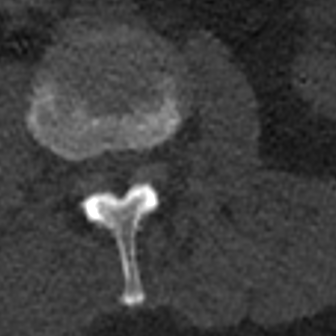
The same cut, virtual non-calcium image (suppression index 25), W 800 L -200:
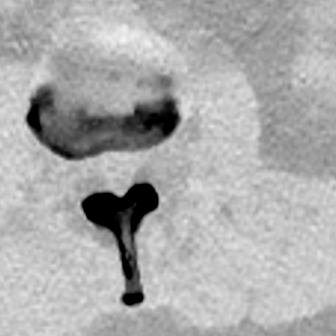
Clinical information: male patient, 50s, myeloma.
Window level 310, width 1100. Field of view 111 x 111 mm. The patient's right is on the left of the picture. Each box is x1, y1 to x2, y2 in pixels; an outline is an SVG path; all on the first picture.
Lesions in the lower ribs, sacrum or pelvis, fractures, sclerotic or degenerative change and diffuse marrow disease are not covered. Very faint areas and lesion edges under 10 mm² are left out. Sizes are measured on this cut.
Top picture: spine CT, axial close-up, 80 keV virtual monoenergetic image; low-dose, no contrast.
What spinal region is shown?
Lumbar spine.
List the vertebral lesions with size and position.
No focal lytic lesion is marked on this image.